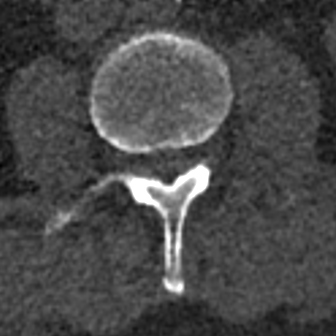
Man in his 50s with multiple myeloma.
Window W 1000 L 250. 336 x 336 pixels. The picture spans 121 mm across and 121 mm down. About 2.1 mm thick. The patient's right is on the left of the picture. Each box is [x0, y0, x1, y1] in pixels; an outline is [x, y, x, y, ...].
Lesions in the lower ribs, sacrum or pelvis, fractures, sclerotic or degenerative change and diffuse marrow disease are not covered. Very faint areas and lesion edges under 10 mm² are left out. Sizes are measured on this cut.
Transverse CT image centered on the spine, conventional reconstruction; non-contrast, dual-layer spectral CT.
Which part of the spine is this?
Region: lumbar spine.
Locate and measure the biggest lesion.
No lytic lesion is recorded on this cut.